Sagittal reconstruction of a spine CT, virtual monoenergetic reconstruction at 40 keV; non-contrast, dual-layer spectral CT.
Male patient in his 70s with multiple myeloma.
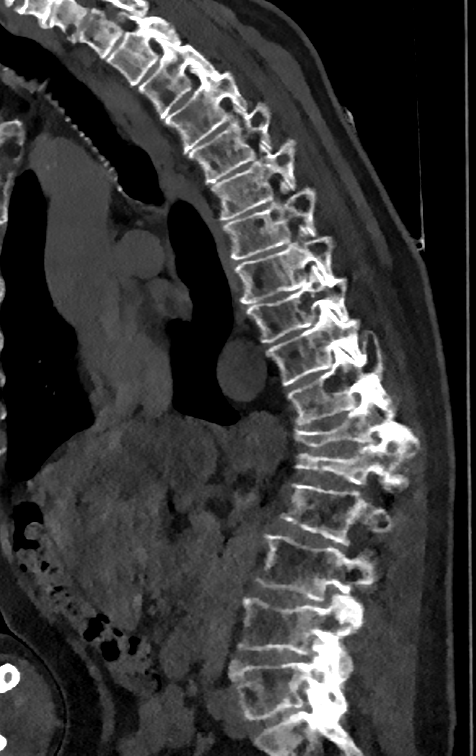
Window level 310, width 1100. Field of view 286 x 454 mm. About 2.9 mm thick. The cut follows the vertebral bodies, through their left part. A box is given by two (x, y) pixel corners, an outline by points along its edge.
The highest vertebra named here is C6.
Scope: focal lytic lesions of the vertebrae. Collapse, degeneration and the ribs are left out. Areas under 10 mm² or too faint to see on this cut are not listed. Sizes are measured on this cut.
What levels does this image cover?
The image shows C6 to L5.
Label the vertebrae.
C6: (18, 0)-(54, 27)
C7: (49, 0)-(86, 41)
T1: (80, 0)-(147, 57)
T2: (108, 15)-(180, 85)
T3: (139, 39)-(217, 117)
T4: (165, 67)-(245, 148)
T5: (189, 106)-(271, 181)
T6: (212, 141)-(294, 219)
T7: (223, 183)-(315, 258)
T8: (236, 227)-(333, 302)
T9: (247, 267)-(348, 342)
T10: (266, 306)-(377, 384)
T11: (288, 345)-(390, 424)
T12: (296, 388)-(408, 446)
L1: (296, 426)-(417, 483)
L2: (282, 478)-(403, 543)
L3: (257, 536)-(375, 599)
L4: (238, 596)-(362, 683)
L5: (231, 643)-(346, 718)
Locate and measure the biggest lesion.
Osteolytic lesion, 37 x 24 mm, outline (282, 542) (295, 549) (305, 551) (311, 559) (315, 558) (319, 552) (323, 552) (323, 558) (330, 565) (326, 576) (319, 577) (318, 573) (301, 574) (289, 582) (279, 582) (270, 578) (272, 576) (269, 573) (270, 569) (281, 560) (277, 551).
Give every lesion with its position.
- Osteolytic lesion, 8 x 6 mm, at (65, 23)-(75, 36).
- Osteolytic lesion, 11 x 4 mm, at (86, 33)-(100, 45).
- Osteolytic lesion, 18 x 12 mm, at (152, 79)-(175, 105).
- Osteolytic lesion, 11 x 10 mm, at (173, 111)-(190, 127).
- Osteolytic lesion, 12 x 9 mm, seen as 2 separate areas, of which the first was measured, (209, 144)-(225, 158) and (210, 160)-(218, 169).
- Osteolytic lesion, 12 x 8 mm, seen as 2 separate areas, of which the first was measured, (246, 183)-(258, 200) and (227, 202)-(236, 210).
- Osteolytic lesion, 11 x 6 mm, at (254, 219)-(263, 236).
- Osteolytic lesion, 4 x 3 mm, at (272, 213)-(277, 217).
- Osteolytic lesion, 9 x 7 mm, at (296, 197)-(308, 210).
- Osteolytic lesion, 17 x 8 mm, at (252, 263)-(264, 290).
- Osteolytic lesion, 6 x 5 mm, at (293, 269)-(302, 278).
- Osteolytic lesion, 7 x 5 mm, at (316, 243)-(326, 251).
- Osteolytic lesion, 18 x 6 mm, seen as 2 separate areas, of which the first was measured, (261, 307)-(280, 332) and (274, 305)-(292, 319).
- Osteolytic lesion, 19 x 12 mm, outline (305, 292) (308, 292) (311, 297) (315, 297) (316, 294) (319, 292) (324, 292) (325, 294) (323, 297) (318, 298) (313, 302) (310, 306) (310, 314) (306, 314) (304, 311) (298, 308) (298, 305) (301, 302) (300, 296).
- Osteolytic lesion, 20 x 14 mm, seen as 2 separate areas, of which the first was measured, outline (291, 343) (294, 343) (301, 357) (308, 363) (308, 365) (305, 363) (300, 364) (302, 368) (301, 372) (297, 372) (292, 367) (292, 375) (288, 373) (285, 366) (285, 361) (288, 356) and (303, 339)-(328, 359).
- Osteolytic lesion, 22 x 14 mm, seen as 2 separate areas, of which the first was measured, (322, 367)-(356, 393) and (302, 401)-(321, 413).
- Osteolytic lesion, 12 x 6 mm, at (363, 354)-(375, 371).
- Osteolytic lesion, 10 x 5 mm, at (349, 419)-(357, 434).
- Osteolytic lesion, 35 x 20 mm, outline (322, 495) (329, 495) (330, 500) (346, 495) (354, 496) (354, 503) (348, 507) (345, 513) (340, 515) (343, 520) (337, 528) (331, 528) (324, 524) (318, 525) (318, 522) (321, 520) (318, 513) (315, 513) (311, 519) (301, 519) (302, 514) (307, 510) (314, 511) (319, 507) (322, 502) (320, 498).
- Osteolytic lesion, 37 x 24 mm, outline (282, 542) (295, 549) (305, 551) (311, 559) (315, 558) (319, 552) (323, 552) (323, 558) (330, 565) (326, 576) (319, 577) (318, 573) (301, 574) (289, 582) (279, 582) (270, 578) (272, 576) (269, 573) (270, 569) (281, 560) (277, 551).
- Osteolytic lesion, 10 x 6 mm, at (345, 570)-(361, 580).
- Osteolytic lesion, 12 x 7 mm, at (243, 687)-(256, 705).
- Osteolytic lesion, 12 x 8 mm, at (262, 672)-(274, 690).